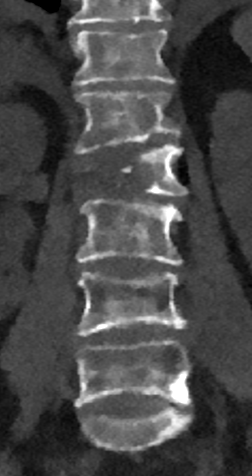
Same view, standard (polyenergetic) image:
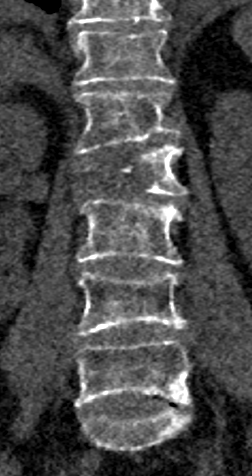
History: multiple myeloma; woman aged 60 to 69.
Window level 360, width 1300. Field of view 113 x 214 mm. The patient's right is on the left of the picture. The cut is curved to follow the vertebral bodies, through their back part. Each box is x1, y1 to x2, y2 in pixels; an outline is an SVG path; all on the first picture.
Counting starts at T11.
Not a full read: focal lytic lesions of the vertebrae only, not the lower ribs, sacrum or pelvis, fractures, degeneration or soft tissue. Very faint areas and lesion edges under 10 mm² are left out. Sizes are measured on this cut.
First image: coronal reconstruction of a spine CT, virtual monoenergetic reconstruction at 40 keV; non-contrast, dual-layer spectral CT.
Levels shown: T11 to L5.
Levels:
T11: x1=69 y1=0 x2=169 y2=23
T12: x1=74 y1=30 x2=172 y2=84
L1: x1=75 y1=93 x2=177 y2=152
L2: x1=125 y1=146 x2=185 y2=195
L3: x1=78 y1=200 x2=181 y2=263
L4: x1=78 y1=274 x2=185 y2=334
L5: x1=75 y1=341 x2=190 y2=405
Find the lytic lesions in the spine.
11 x 9 mm lytic lesion, at x1=95 y1=204 x2=115 y2=225. Lytic lesion, 10 x 6 mm, at x1=155 y1=291 x2=168 y2=311. 10 x 7 mm lytic lesion, at x1=88 y1=374 x2=108 y2=389. 13 x 7 mm lytic lesion, at x1=162 y1=347 x2=178 y2=373.
In all, four lytic lesions on this image. Largest: 13 x 7 mm.